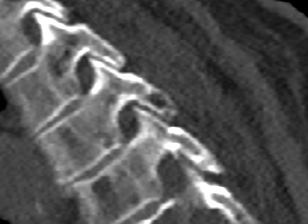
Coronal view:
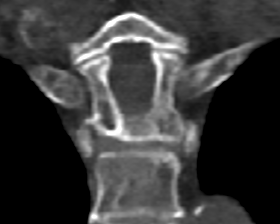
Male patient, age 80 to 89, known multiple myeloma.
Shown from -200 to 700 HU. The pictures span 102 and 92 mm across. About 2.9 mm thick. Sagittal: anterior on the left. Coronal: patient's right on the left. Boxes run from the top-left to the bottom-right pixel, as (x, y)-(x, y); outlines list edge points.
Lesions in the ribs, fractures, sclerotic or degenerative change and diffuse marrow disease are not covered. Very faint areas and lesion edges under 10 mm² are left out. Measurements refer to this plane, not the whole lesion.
Two enlarged CT reformats of a vertebra, sagittal then coronal, conventional image; low-dose, no contrast.
Region: thoracic spine.
Centered on T4. Neighbors in view: T2, T3, T5 and T6.
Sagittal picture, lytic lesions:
- Focal osteolytic lesion, 0.7 x 0.4 cm, at (50, 58)-(62, 77).
- Focal osteolytic lesion, 0.8 x 0.4 cm, at (59, 127)-(76, 146).
- Focal osteolytic lesion, 0.6 x 0.4 cm, at (95, 130)-(111, 146).
- Focal osteolytic lesion, 1.0 x 0.6 cm, at (92, 176)-(114, 204).
- Focal osteolytic lesion, partly visible, at (153, 207)-(182, 223).
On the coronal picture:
- Focal osteolytic lesion, 1.0 x 0.4 cm, at (97, 101)-(114, 128).
- Focal osteolytic lesion, 0.8 x 0.5 cm, at (157, 119)-(178, 133).
- Focal osteolytic lesion, 0.9 x 0.4 cm, at (157, 164)-(170, 191).
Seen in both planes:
The lesion at (95, 130)-(111, 146) (sagittal) is the one at (157, 119)-(178, 133) (coronal).
Sagittal (92, 176)-(114, 204) matches coronal (157, 164)-(170, 191).